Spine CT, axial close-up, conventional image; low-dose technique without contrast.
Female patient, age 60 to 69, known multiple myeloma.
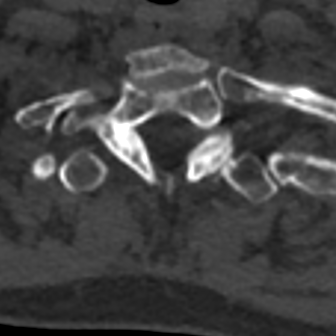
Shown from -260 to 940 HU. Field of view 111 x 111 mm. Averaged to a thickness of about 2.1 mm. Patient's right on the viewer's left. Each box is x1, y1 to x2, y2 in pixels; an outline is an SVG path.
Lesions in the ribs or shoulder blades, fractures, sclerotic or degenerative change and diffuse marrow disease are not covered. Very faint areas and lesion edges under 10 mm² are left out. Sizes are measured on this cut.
Region: cervical and thoracic spine.
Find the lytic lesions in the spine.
Lytic lesion, 9 mm, at x1=135 y1=58 x2=162 y2=69.
Lytic lesion, 7 mm, at x1=135 y1=99 x2=152 y2=113.
Lytic lesion, 8 mm, at x1=191 y1=88 x2=214 y2=107.